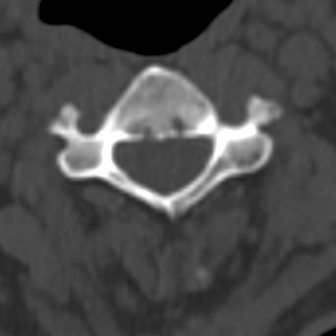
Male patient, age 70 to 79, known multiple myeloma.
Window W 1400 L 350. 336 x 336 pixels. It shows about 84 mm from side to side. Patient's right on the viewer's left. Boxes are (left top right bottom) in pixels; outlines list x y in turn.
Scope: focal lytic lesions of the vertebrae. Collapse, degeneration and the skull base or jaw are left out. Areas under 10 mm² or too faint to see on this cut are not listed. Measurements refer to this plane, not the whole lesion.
Spine CT, axial close-up, standard (polyenergetic) image; low-dose technique without contrast.
Region: cervical spine.
Vertebra: (49 64 279 218).
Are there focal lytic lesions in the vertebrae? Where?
No focal lytic lesion is marked on this image.